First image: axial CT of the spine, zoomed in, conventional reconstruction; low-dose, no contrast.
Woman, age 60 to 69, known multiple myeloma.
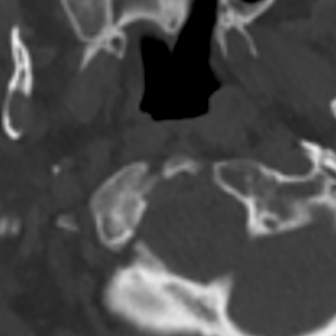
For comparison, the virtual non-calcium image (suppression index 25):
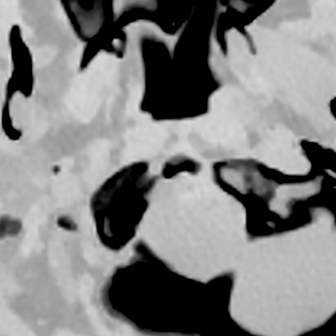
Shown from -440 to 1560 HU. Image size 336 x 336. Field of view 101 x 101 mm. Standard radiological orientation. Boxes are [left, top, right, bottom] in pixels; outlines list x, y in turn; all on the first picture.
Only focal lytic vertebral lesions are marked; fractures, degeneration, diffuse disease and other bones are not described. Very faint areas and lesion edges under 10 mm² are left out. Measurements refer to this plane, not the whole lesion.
This is C1.
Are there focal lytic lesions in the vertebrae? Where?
No focal lytic lesion is marked on this image.